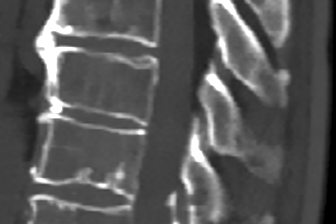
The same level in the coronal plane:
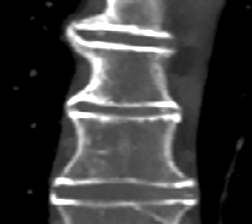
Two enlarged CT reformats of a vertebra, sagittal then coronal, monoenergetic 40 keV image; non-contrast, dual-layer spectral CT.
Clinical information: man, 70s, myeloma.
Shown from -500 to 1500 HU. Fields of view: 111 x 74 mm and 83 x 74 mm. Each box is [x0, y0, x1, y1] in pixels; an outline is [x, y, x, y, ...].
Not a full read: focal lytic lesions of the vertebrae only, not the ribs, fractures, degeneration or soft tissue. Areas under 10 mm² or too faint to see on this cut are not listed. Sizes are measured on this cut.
Region: thoracic spine.
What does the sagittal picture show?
- 0.6 x 0.4 cm focal osteolytic lesion, at [96, 10, 109, 26].
- 1.6 x 0.6 cm focal osteolytic lesion, outline [59, 124, 68, 125, 72, 133, 63, 145, 64, 159, 55, 170, 48, 167, 48, 162, 50, 152, 56, 145, 54, 137].
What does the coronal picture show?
0.9 x 0.6 cm focal osteolytic lesion, at [120, 67, 140, 91].
0.9 x 0.5 cm focal osteolytic lesion, at [93, 129, 118, 145].
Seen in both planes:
Sagittal [48, 124, 72, 170] matches coronal [93, 129, 118, 145]; AP 8 mm, transverse 8 mm, craniocaudal 15 mm.